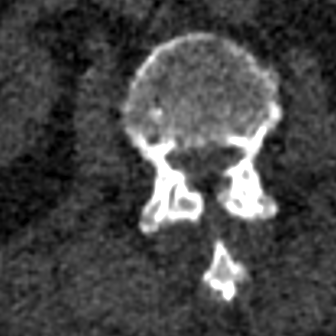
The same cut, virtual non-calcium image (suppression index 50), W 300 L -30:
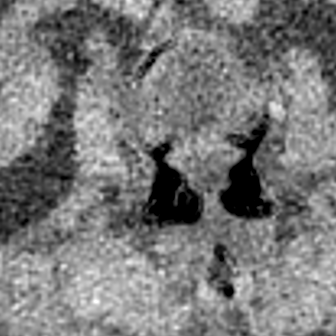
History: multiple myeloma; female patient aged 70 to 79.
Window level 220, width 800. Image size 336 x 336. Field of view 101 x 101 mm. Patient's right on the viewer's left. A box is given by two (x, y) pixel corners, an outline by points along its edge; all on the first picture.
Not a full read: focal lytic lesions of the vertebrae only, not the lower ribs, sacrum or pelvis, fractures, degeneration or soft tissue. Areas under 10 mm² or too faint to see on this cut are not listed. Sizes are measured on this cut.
Top picture: transverse CT image centered on the spine, conventional image; low-dose technique without contrast.
Lumbar spine.
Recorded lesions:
No lytic lesion was outlined on this cut.